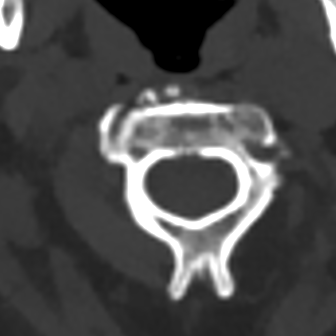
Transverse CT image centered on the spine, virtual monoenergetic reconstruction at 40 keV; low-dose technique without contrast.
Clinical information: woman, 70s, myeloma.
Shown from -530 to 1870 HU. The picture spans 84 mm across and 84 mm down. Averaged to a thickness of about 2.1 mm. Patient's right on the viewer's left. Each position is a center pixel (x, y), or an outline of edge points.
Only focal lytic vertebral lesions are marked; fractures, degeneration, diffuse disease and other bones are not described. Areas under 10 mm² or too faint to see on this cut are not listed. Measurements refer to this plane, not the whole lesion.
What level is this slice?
The slice passes through C2.
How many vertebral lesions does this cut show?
No lytic lesion is recorded on this cut.